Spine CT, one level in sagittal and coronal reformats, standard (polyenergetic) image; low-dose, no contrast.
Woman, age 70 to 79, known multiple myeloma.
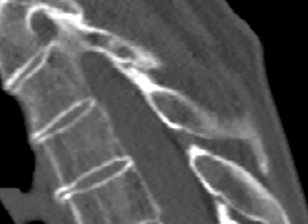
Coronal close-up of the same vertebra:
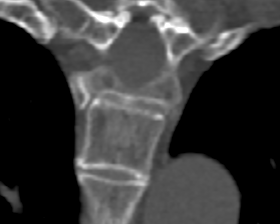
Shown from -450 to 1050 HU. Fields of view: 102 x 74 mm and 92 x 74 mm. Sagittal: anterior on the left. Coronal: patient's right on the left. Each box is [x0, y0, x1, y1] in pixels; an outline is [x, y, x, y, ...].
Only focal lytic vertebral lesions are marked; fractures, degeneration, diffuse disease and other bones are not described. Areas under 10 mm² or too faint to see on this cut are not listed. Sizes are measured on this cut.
Region: thoracic spine.
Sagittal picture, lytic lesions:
- 1.5 x 0.4 cm osteolytic lesion, outline [56, 137, 61, 139, 66, 148, 71, 159, 71, 168, 76, 174, 69, 181, 65, 179, 62, 161, 55, 153, 53, 141].
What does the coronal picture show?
- 1.7 x 0.8 cm osteolytic lesion, outline [99, 111, 106, 117, 106, 123, 101, 131, 101, 141, 104, 148, 110, 152, 113, 161, 88, 157, 92, 146, 92, 122].
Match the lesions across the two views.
The lesion at [53, 137, 76, 181] (sagittal) is the one at [88, 111, 113, 161] (coronal).